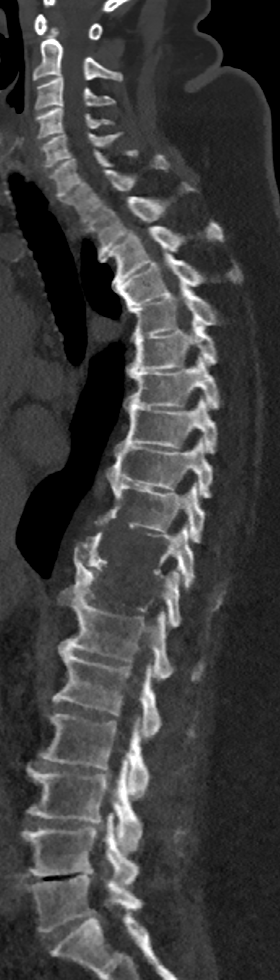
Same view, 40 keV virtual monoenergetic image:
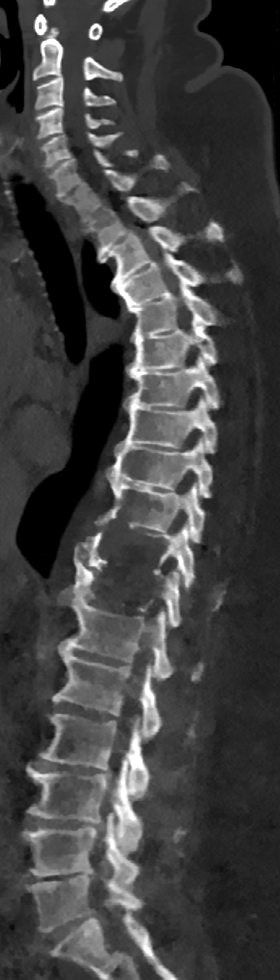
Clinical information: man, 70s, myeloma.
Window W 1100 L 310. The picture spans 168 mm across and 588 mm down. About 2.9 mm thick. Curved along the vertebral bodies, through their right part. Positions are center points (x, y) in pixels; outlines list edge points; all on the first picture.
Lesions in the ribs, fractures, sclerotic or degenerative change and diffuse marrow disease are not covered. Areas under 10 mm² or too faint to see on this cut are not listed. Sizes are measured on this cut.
First image: sagittal reconstruction of a spine CT, 80 keV virtual monoenergetic image; unenhanced low-dose dual-energy scan.
Levels shown: C1 to L5.
Spine lesions on this image:
[{"label": "focal lytic lesion", "size": "1.9 x 1.4 cm", "location": "center (133, 464)"},
{"label": "focal lytic lesion", "size": "1.9 x 0.8 cm", "location": "center (126, 504)"},
{"label": "focal lytic lesion", "size": "5.0 x 4.0 cm", "location": "outline (112, 530) (158, 538) (166, 546) (152, 570) (153, 577) (145, 591) (148, 600) (141, 599) (138, 605) (110, 599) (103, 592) (97, 592) (102, 589) (100, 584) (113, 585) (112, 578) (99, 576) (109, 561) (108, 556) (100, 555) (97, 549) (107, 531)"},
{"label": "focal lytic lesion", "size": "1.5 x 1.0 cm", "location": "center (66, 748)"}]